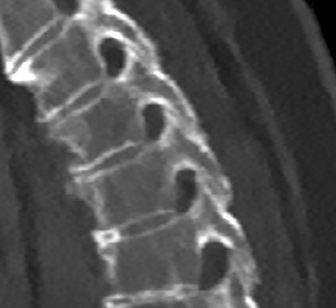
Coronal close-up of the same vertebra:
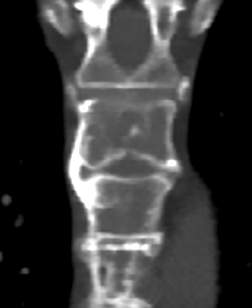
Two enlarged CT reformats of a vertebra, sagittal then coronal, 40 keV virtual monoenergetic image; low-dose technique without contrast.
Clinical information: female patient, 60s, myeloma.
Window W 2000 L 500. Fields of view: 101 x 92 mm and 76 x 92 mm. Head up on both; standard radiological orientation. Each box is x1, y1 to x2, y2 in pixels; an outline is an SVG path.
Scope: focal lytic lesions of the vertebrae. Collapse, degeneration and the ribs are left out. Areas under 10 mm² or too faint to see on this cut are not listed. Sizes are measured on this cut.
Thoracic spine.
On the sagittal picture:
[{"label": "lytic lesion", "size": "1.9 x 1.3 cm", "location": "x1=79 y1=99 x2=128 y2=158"}]
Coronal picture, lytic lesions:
[{"label": "lytic lesion", "size": "1.6 x 1.1 cm", "location": "seen as 2 separate areas, of which the first was measured, outline M156 108H161L166 117V126L162 134L165 157L162 159L129 146L131 139L148 133L151 113Z and x1=107 y1=112 x2=137 y2=147"}]